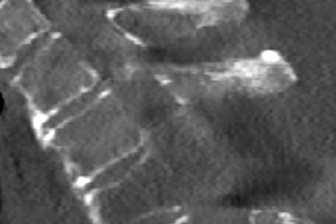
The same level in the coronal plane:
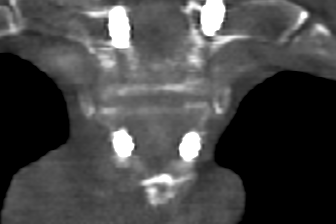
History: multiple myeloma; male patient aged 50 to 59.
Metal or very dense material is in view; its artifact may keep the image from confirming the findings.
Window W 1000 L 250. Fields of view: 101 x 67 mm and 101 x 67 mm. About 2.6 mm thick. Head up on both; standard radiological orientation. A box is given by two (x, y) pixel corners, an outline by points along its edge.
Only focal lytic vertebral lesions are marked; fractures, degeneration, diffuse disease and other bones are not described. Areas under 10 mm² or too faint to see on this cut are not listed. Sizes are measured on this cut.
Two enlarged CT reformats of a vertebra, sagittal then coronal, conventional image; low-dose technique without contrast.
Cervical and thoracic spine.
The pictures are centered on T2. Neighbors in view: C7, T1, T3 and T4.
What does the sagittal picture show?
Focal lytic lesion, 7 x 5 mm, at (72, 152)-(94, 172).
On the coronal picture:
8 x 6 mm focal lytic lesion, outline (169, 151) (171, 158) (165, 171) (154, 172) (148, 165) (148, 159) (154, 153) (159, 155).
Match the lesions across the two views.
Sagittal (72, 152)-(94, 172) matches coronal (148, 151)-(171, 173).